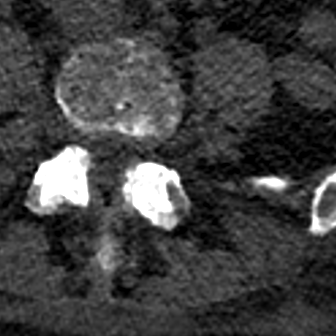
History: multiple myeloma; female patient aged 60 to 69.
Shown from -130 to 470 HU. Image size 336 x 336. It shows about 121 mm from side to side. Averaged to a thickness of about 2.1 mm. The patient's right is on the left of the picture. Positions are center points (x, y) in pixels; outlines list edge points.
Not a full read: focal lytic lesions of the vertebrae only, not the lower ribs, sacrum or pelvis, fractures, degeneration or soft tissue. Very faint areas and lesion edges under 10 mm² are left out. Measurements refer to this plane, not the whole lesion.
Transverse CT image centered on the spine, conventional reconstruction; unenhanced low-dose dual-energy scan.
The slice lies in the lumbar spine.
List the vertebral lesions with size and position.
- 7 mm osteolytic lesion, at center (72, 94).